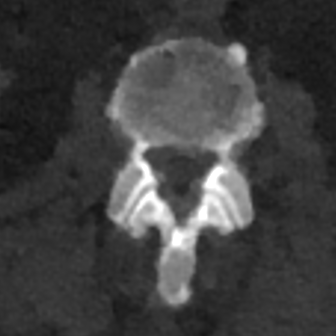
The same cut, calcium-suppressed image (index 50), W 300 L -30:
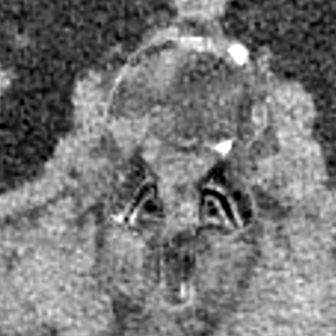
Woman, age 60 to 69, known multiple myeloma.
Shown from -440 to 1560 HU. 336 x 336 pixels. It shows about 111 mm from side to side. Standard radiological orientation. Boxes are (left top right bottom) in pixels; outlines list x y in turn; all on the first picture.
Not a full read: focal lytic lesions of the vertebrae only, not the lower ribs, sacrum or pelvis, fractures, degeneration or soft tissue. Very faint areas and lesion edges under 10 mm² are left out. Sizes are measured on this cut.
First image: transverse CT image centered on the spine, monoenergetic 40 keV image; low-dose technique without contrast.
The slice lies in the lumbar spine.
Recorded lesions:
No focal lytic lesion is marked on this image.